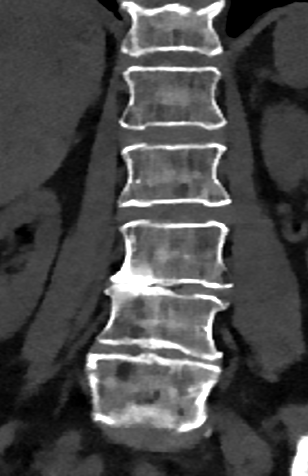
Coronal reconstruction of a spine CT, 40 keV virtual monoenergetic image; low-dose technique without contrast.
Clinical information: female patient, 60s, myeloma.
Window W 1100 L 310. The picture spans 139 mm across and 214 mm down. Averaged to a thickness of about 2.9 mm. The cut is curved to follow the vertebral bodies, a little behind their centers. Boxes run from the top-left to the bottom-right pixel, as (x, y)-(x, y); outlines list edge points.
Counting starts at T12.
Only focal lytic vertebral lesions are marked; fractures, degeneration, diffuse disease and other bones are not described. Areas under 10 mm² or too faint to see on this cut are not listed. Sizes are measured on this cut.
Vertebrae in view: T12 to L5.
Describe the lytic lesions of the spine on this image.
| Finding | Size | Location |
|---|---|---|
| osteolytic lesion | 6 x 4 mm | (124, 112)-(133, 123) |
| osteolytic lesion | 8 x 4 mm | (155, 104)-(165, 120) |
| osteolytic lesion | 12 x 4 mm | (132, 157)-(140, 182) |
| osteolytic lesion | 6 x 6 mm | (175, 184)-(187, 197) |
| osteolytic lesion | 7 x 4 mm | (134, 227)-(142, 242) |
| osteolytic lesion | 7 x 5 mm | (171, 237)-(184, 248) |
| osteolytic lesion | 7 x 4 mm | (199, 265)-(207, 279) |
| osteolytic lesion | 6 x 4 mm | (221, 272)-(230, 282) |
| osteolytic lesion | 10 x 7 mm | seen as 2 separate areas, of which the first was measured, (160, 300)-(178, 318) and (132, 298)-(144, 308) |
| osteolytic lesion | 10 x 7 mm | (116, 362)-(135, 380) |
| osteolytic lesion | 8 x 4 mm | (145, 390)-(159, 403) |
| osteolytic lesion | 14 x 10 mm | (171, 366)-(194, 395) |